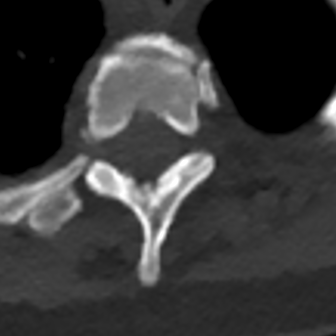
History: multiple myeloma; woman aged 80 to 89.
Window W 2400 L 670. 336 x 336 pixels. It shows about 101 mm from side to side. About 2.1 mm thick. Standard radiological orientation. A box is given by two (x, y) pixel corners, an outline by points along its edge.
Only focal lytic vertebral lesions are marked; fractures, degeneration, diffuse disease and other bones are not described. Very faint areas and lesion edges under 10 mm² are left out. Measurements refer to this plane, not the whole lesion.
Axial CT slice, enlarged on the vertebra, monoenergetic 40 keV image; low-dose, no contrast.
Thoracic spine.
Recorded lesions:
No lytic lesion is recorded on this cut.